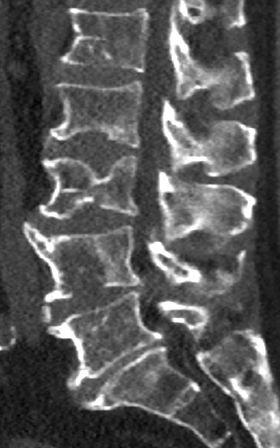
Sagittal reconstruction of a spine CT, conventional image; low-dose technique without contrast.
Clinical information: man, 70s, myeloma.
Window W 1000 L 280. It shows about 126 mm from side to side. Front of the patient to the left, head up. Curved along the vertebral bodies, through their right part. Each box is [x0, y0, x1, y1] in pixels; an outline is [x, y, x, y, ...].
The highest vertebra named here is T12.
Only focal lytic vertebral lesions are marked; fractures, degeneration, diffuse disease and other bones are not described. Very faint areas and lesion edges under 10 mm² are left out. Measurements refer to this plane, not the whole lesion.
Levels shown: T12 to L5.
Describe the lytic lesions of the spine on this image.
[{"label": "osteolytic lesion", "size": "4 by 3 mm", "location": "[235, 146, 243, 153]"},
{"label": "osteolytic lesion", "size": "8 by 4 mm", "location": "[61, 171, 69, 186]"},
{"label": "osteolytic lesion", "size": "24 by 19 mm", "location": "outline [79, 248, 101, 262, 104, 267, 105, 281, 90, 288, 71, 291, 64, 286, 63, 282, 65, 274, 61, 268, 61, 251]"}]